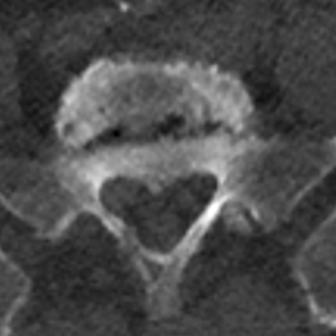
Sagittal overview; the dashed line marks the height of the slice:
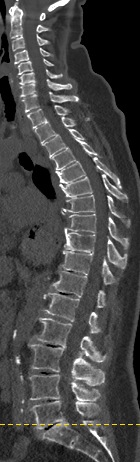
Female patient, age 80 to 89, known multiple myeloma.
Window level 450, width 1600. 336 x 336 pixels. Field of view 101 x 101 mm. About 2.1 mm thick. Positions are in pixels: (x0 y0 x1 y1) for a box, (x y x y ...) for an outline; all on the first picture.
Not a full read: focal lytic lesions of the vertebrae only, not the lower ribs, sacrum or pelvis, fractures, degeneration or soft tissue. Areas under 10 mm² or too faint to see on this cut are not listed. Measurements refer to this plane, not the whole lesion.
First image: axial CT of the spine, zoomed in, conventional image; low-dose technique without contrast.
Level: L5.
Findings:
No lytic lesion is recorded on this cut.